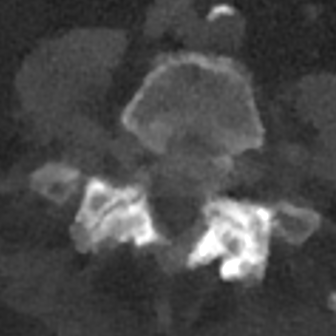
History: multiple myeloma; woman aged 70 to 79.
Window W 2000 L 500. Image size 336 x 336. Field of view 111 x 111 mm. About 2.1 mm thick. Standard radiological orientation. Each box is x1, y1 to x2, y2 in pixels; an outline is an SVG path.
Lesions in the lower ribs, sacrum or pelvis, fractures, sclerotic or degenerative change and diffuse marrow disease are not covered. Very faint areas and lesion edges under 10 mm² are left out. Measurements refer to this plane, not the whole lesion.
Axial CT of the spine, zoomed in, virtual monoenergetic reconstruction at 40 keV; non-contrast, dual-layer spectral CT.
Region: lumbar spine.
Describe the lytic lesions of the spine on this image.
- Lytic lesion, 8 x 4 mm, at x1=181 y1=134 x2=206 y2=147.